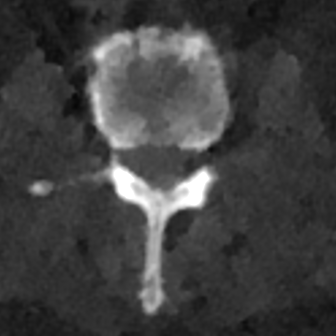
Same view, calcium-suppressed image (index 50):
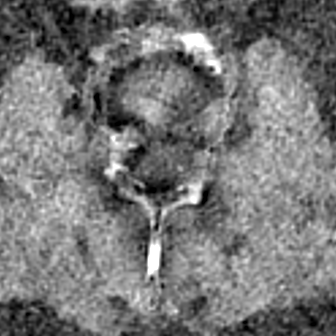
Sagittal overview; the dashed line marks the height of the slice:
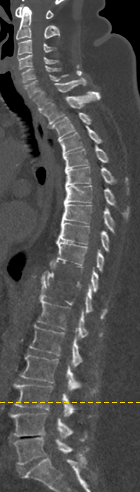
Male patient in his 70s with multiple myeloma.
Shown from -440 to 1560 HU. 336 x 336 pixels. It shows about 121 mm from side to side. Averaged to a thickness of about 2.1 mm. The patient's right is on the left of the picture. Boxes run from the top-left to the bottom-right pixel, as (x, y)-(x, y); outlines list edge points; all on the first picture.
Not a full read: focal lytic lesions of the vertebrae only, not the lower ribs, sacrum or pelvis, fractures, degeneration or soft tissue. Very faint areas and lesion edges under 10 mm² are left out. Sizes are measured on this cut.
First image: spine CT, axial close-up, 40 keV virtual monoenergetic image; low-dose technique without contrast.
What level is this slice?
The slice passes through L3.
The vertebra's cross-section is at (31, 28)-(228, 312).
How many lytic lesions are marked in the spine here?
No focal lytic lesion is marked on this image.